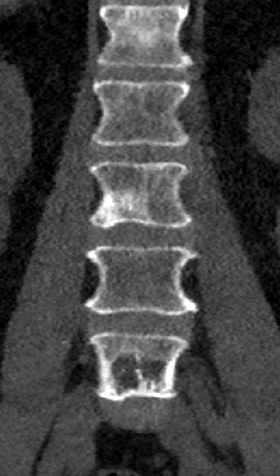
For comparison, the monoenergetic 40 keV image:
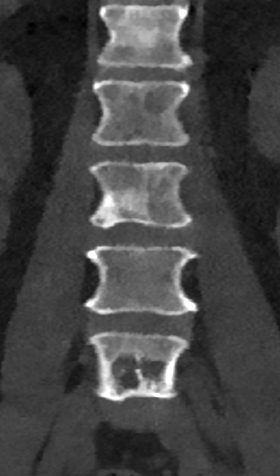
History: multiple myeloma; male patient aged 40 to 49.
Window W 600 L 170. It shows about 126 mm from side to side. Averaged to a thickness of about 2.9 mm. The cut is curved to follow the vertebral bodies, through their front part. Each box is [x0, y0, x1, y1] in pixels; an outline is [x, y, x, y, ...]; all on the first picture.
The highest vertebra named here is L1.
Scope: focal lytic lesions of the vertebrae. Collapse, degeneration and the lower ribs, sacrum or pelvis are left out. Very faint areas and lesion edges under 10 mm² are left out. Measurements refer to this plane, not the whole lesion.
Top picture: spine CT, coronal reformat, monoenergetic 80 keV image; unenhanced low-dose dual-energy scan.
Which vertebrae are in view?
The image shows L1 to L5.
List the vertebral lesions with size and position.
- 24 mm lytic lesion, at [112, 356, 165, 389].